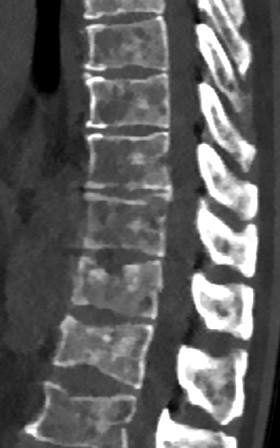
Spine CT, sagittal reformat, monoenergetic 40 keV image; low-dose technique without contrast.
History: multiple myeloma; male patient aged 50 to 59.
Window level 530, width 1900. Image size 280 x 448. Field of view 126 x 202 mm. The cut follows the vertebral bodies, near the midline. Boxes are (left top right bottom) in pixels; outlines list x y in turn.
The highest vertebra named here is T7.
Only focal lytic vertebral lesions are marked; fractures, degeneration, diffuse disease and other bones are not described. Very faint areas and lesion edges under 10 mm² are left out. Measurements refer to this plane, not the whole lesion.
Vertebrae in view: T7 to L2.
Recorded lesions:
17 x 11 mm lytic lesion, in 2 parts (size of the first), (94 28 122 60) and (135 28 149 40).
18 x 11 mm lytic lesion, in 2 parts (size of the first), (96 92 132 122) and (145 84 164 113).
26 x 19 mm lytic lesion, in 2 parts (size of the first), outline (99 141 116 144 130 141 132 149 125 159 132 165 130 167 140 170 142 175 138 178 131 177 125 183 103 181 95 175 98 156 94 150 94 143) and (147 150 157 155).
23 x 12 mm lytic lesion, outline (98 201 104 201 108 206 108 214 104 220 107 224 112 223 117 216 115 208 119 204 129 205 131 209 137 210 143 215 136 215 125 222 129 230 121 230 108 225 103 225 94 210 94 206).
8 x 5 mm lytic lesion, at (82 264 97 278).
7 x 5 mm lytic lesion, at (139 297 150 307).
7 x 3 mm lytic lesion, at (135 333 144 346).
6 x 5 mm lytic lesion, at (223 385 233 396).
9 x 7 mm lytic lesion, in 3 parts (size of the first), (41 421 60 436), (79 406 95 424) and (51 396 69 404).
Partly shown lytic lesion, in 2 parts, (102 423 123 447) and (111 401 129 421).